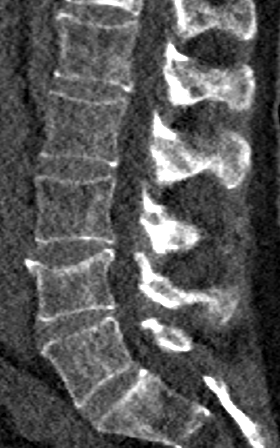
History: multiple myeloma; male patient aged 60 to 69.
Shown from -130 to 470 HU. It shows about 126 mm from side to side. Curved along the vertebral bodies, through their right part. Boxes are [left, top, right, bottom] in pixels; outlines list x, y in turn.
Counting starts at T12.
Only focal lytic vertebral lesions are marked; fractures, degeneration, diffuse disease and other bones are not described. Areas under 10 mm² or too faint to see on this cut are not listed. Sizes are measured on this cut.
Sagittal CT reformat of the spine, standard (polyenergetic) image; low-dose, no contrast.
The image shows T12 to L5.
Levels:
T12: [67, 0, 256, 38]; L1: [54, 13, 254, 109]; L2: [41, 92, 250, 186]; L3: [35, 176, 196, 251]; L4: [25, 248, 235, 322]; L5: [41, 318, 191, 407]
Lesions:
- Focal osteolytic lesion, 5 x 3 mm, at [42, 183, 49, 192].
- Focal osteolytic lesion, 6 x 4 mm, at [96, 290, 105, 301].
- Focal osteolytic lesion, 8 x 5 mm, at [98, 343, 114, 356].